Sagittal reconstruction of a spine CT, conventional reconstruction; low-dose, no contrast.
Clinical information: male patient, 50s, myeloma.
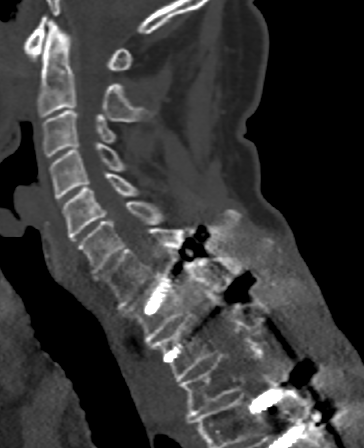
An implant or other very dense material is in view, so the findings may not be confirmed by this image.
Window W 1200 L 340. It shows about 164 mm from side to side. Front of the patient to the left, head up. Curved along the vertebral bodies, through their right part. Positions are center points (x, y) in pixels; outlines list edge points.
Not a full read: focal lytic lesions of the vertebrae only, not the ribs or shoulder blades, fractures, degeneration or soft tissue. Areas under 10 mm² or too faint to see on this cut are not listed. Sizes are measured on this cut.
Vertebrae in view: C1 to T5.
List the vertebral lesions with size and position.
Focal lytic lesion, 5 x 3 mm, at center (52, 81).
Focal lytic lesion, 10 x 6 mm, at center (119, 279).
Focal lytic lesion, 9 x 4 mm, at center (156, 322).
Focal lytic lesion, 14 x 10 mm, outline (221, 362) (225, 362) (229, 367) (232, 385) (229, 388) (217, 391) (217, 384) (211, 381) (211, 374) (220, 366).